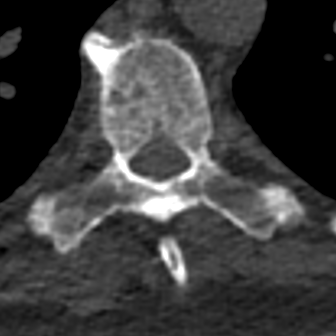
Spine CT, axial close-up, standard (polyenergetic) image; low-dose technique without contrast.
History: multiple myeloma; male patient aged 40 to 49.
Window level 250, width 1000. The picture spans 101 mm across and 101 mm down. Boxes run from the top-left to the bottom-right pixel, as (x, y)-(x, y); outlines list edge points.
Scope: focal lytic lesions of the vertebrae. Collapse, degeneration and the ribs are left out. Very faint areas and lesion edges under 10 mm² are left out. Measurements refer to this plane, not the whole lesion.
The slice lies in the thoracic spine.
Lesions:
- 0.5 x 0.4 cm focal osteolytic lesion, at (110, 91)-(122, 103).
- 0.4 x 0.3 cm focal osteolytic lesion, at (132, 85)-(144, 97).
- 0.7 x 0.4 cm focal osteolytic lesion, at (139, 47)-(157, 66).